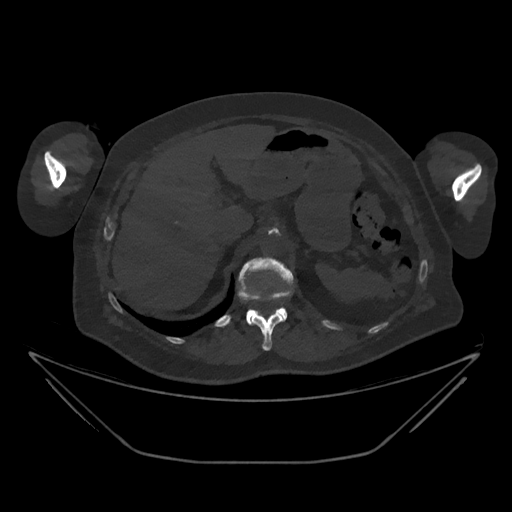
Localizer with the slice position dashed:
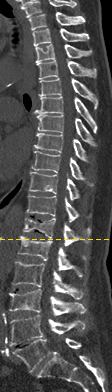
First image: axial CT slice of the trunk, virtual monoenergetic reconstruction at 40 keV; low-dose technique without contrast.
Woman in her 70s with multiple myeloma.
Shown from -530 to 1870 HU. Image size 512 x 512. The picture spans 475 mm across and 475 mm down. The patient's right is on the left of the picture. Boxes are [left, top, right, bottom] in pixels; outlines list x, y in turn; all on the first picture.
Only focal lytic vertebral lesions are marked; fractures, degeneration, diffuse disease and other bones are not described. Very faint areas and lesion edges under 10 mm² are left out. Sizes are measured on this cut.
Levels in the slice: T12 and L1.
Lesions:
No lytic lesion is recorded on this cut.